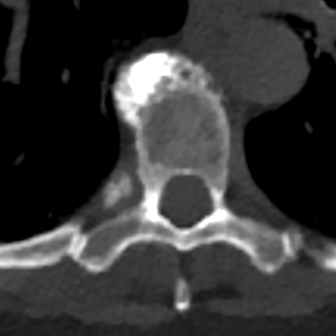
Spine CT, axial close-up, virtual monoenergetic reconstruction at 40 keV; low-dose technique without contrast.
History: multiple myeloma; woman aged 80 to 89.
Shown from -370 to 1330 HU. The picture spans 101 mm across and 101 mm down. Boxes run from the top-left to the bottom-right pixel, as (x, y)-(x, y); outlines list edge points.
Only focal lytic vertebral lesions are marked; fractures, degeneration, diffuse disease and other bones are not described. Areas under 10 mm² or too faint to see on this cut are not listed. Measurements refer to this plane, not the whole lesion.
The slice lies in the thoracic spine.
The slice passes through T8.
Vertebra: (75, 53)-(291, 271).
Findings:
No lytic lesion was outlined on this cut.